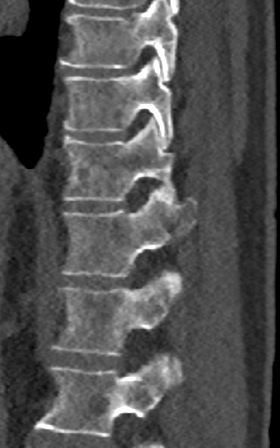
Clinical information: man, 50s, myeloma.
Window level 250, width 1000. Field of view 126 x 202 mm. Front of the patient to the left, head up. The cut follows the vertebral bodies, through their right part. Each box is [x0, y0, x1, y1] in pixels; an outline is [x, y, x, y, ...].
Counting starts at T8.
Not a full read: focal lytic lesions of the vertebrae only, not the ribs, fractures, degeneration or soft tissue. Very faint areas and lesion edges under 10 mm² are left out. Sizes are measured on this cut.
Sagittal CT reformat of the spine, conventional image; low-dose, no contrast.
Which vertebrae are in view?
Levels shown: T8 to L2.
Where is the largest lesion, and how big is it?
21 by 9 mm osteolytic lesion, outline [129, 156, 137, 156, 146, 159, 149, 162, 142, 164, 133, 170, 125, 167, 117, 167, 113, 170, 115, 178, 112, 178, 110, 172, 103, 166, 114, 158].
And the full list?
- 5 by 4 mm osteolytic lesion, at [78, 169, 87, 179].
- 21 by 9 mm osteolytic lesion, outline [129, 156, 137, 156, 146, 159, 149, 162, 142, 164, 133, 170, 125, 167, 117, 167, 113, 170, 115, 178, 112, 178, 110, 172, 103, 166, 114, 158].
- 9 by 6 mm osteolytic lesion, at [110, 221, 123, 239].
- 14 by 9 mm osteolytic lesion, at [83, 393, 107, 420].